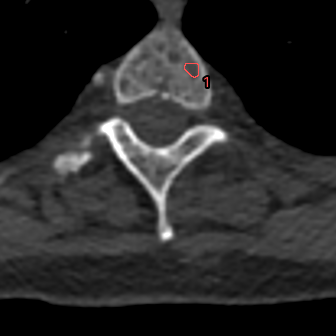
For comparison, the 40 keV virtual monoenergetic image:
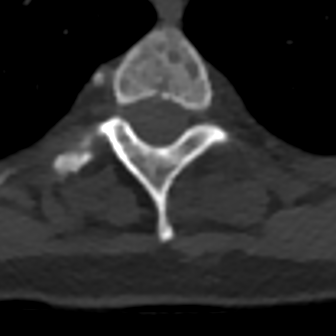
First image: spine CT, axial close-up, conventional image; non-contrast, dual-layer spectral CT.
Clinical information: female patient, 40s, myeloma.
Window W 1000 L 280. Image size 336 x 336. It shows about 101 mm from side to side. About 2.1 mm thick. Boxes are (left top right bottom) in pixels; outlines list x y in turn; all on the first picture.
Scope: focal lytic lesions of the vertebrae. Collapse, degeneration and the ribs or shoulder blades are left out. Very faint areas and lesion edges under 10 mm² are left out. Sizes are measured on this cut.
Region: thoracic spine.
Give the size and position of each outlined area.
1. 5 x 3 mm focal osteolytic lesion, at (185 64 197 76).